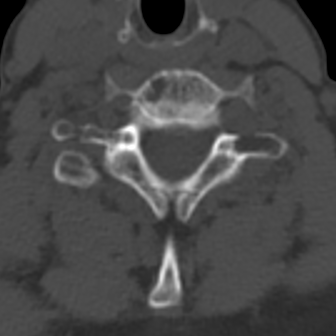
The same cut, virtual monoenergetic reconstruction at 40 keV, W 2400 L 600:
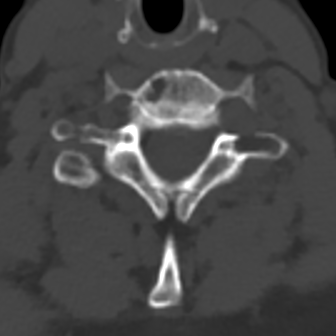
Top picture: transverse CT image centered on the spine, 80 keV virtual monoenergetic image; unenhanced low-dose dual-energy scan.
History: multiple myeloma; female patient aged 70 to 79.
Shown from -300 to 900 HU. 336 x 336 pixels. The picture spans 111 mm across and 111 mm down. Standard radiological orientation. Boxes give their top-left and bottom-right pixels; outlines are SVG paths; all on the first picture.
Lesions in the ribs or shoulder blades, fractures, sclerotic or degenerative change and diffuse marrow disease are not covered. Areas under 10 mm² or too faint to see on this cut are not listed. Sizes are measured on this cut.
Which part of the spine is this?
The slice lies in the cervical and thoracic spine.
Levels in the slice: C6, C7 and T1.
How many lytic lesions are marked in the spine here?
One focal osteolytic lesion.
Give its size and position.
- Focal osteolytic lesion, 9 x 5 mm, at x1=146 y1=78 x2=166 y2=100.